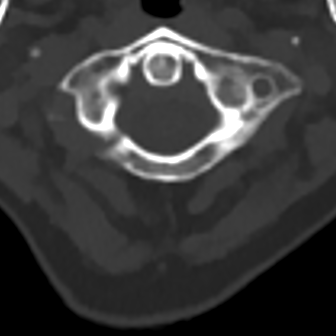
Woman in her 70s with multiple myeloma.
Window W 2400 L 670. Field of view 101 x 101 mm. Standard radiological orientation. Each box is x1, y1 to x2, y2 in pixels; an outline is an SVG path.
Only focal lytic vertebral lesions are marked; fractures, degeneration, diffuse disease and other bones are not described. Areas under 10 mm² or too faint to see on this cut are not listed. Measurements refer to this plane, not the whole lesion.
Axial CT of the spine, zoomed in, virtual monoenergetic reconstruction at 40 keV; unenhanced low-dose dual-energy scan.
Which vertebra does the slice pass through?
The slice cuts parts of C1 and C2.
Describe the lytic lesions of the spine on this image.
No lytic lesion was outlined on this cut.